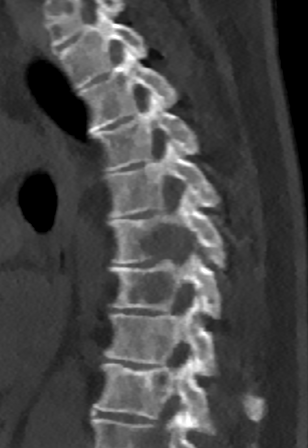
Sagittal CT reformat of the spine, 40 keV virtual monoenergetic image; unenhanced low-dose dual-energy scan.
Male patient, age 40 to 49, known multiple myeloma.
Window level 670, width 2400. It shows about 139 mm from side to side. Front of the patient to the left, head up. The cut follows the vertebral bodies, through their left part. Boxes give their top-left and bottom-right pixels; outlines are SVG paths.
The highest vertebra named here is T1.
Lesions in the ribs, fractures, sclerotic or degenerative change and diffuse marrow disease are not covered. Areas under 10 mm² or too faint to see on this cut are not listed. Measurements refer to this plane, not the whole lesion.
Levels shown: T1 to T10.
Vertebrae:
T1: x1=43 y1=0 x2=122 y2=45; T2: x1=60 y1=8 x2=146 y2=87; T3: x1=80 y1=48 x2=176 y2=130; T4: x1=95 y1=96 x2=198 y2=168; T5: x1=108 y1=142 x2=218 y2=215; T6: x1=111 y1=192 x2=226 y2=265; T7: x1=112 y1=253 x2=220 y2=317; T8: x1=106 y1=297 x2=263 y2=420; T9: x1=93 y1=357 x2=211 y2=429; T10: x1=91 y1=413 x2=193 y2=447
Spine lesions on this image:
Osteolytic lesion, 5 x 3 mm, at x1=52 y1=26 x2=59 y2=36. 5 x 4 mm osteolytic lesion, at x1=62 y1=2 x2=72 y2=12. 11 x 7 mm osteolytic lesion, at x1=129 y1=179 x2=146 y2=199. Osteolytic lesion, 17 x 11 mm, outline M159 223L168 226L161 236L160 256H146L147 253L142 249L140 240L152 239L153 231L160 227L158 225Z. 20 x 14 mm osteolytic lesion, at x1=130 y1=272 x2=170 y2=302. Osteolytic lesion, 10 x 7 mm, at x1=156 y1=336 x2=172 y2=357. Osteolytic lesion, 7 x 6 mm, at x1=154 y1=372 x2=168 y2=384. Osteolytic lesion, 8 x 4 mm, at x1=106 y1=424 x2=114 y2=439. Partly visible osteolytic lesion, at x1=130 y1=428 x2=159 y2=447.
Total: nine osteolytic lesions.